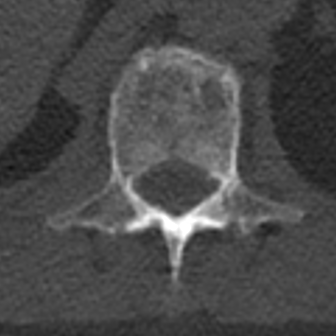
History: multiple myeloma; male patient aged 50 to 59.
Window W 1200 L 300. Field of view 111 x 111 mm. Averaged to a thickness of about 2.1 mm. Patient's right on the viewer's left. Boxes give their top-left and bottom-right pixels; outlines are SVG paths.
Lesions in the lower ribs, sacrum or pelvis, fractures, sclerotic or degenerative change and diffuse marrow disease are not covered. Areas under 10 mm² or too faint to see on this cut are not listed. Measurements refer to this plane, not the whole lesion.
Axial CT slice, enlarged on the vertebra, monoenergetic 80 keV image; non-contrast, dual-layer spectral CT.
Lumbar spine.
The slice passes through L1.
L1 lies at x1=49 y1=46 x2=302 y2=281.
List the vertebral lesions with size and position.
- Focal osteolytic lesion, 12 x 7 mm, seen as 4 separate areas, of which the first was measured, outline M207 79L221 83V96L224 100V105L220 109H212L209 114L204 111L201 87Z, outline M142 74L146 77L144 89L151 81V110H147L145 116L138 107L149 102L147 98L138 96Z, x1=156 y1=113 x2=168 y2=126 and x1=163 y1=75 x2=176 y2=100.